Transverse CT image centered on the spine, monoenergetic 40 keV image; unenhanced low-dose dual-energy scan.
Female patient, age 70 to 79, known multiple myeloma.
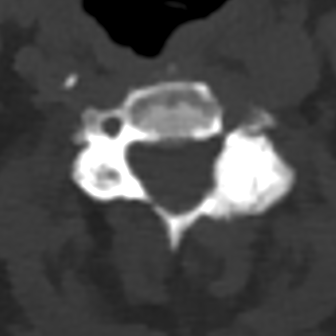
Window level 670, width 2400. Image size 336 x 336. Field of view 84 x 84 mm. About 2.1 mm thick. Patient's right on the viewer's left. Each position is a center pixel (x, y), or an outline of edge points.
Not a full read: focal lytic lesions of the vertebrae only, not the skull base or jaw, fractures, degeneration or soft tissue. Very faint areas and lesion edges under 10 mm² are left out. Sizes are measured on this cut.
Region: cervical spine.
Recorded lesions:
No focal lytic lesion is marked on this image.